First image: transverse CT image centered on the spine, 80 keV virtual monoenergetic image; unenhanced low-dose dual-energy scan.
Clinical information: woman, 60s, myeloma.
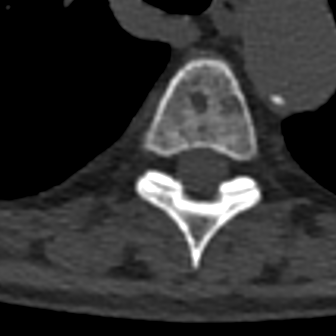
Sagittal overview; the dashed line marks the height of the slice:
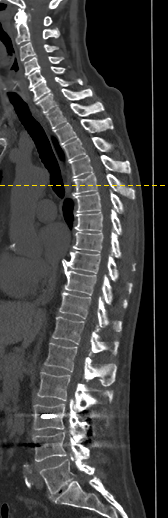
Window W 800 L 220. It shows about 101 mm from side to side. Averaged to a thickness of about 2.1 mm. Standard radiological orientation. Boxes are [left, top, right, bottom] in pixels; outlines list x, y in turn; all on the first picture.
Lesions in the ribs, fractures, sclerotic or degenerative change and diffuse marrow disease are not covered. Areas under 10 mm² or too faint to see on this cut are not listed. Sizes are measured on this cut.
Levels in the slice: T5 and T6.
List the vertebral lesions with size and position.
6 x 5 mm focal osteolytic lesion, at [191, 92, 206, 112]. Focal osteolytic lesion, 6 x 5 mm, at [222, 96, 240, 112].
Summary: two focal osteolytic lesions.